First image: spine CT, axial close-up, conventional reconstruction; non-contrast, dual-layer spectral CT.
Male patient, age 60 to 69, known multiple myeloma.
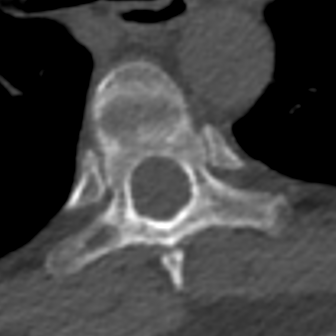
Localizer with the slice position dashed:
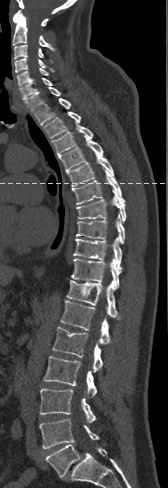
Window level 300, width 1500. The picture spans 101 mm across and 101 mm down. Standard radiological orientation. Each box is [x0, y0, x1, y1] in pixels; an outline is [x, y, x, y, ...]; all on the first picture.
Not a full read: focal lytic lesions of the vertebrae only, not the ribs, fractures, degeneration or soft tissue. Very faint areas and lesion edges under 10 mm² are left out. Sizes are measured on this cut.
The slice cuts parts of T5 and T6.
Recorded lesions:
No lytic lesion was outlined on this cut.